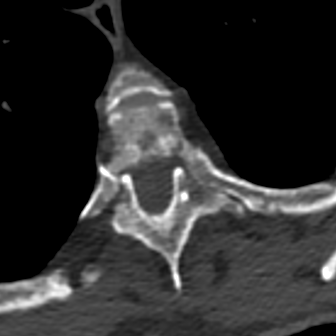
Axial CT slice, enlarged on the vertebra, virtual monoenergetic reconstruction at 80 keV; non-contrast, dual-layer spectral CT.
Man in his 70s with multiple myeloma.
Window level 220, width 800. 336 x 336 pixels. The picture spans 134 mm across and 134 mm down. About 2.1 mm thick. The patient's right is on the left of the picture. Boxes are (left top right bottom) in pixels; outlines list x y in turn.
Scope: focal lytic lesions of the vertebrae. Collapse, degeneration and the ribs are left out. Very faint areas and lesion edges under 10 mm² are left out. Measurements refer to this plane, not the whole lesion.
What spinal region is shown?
Region: thoracic spine.
The slice cuts parts of T3, T4 and T5.
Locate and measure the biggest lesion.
12 mm focal lytic lesion, at (187 177 206 203).
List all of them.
6 mm focal lytic lesion, at (157 111 170 125).
12 mm focal lytic lesion, at (187 177 206 203).